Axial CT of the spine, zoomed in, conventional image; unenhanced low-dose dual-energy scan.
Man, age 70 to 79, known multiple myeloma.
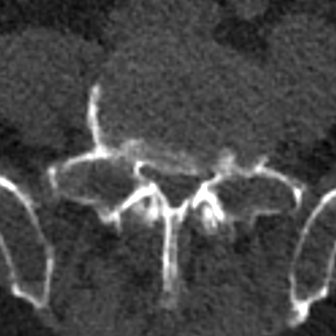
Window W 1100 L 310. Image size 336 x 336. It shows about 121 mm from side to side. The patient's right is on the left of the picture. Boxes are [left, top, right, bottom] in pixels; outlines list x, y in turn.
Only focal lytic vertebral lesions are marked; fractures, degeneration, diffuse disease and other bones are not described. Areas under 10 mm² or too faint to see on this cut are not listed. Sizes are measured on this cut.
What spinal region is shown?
Region: lumbar spine.
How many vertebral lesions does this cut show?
No lytic lesion is recorded on this cut.